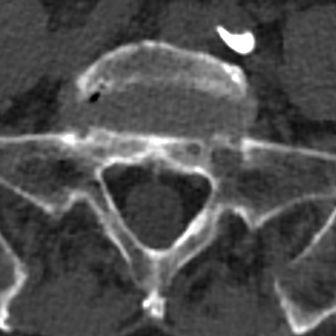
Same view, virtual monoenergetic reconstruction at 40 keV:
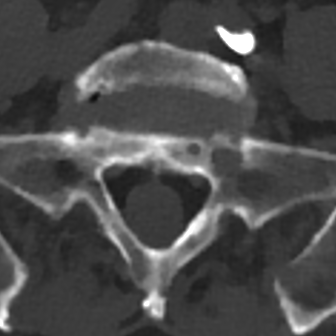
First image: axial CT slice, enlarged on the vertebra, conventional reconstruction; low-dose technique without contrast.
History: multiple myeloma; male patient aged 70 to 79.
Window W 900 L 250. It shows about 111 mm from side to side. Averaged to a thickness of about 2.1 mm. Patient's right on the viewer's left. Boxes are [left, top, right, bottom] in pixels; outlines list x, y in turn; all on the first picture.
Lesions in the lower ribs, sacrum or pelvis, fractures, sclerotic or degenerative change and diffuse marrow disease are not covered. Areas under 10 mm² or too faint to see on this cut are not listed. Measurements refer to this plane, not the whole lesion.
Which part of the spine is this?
The slice lies in the lumbar spine.
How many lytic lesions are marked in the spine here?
No focal lytic lesion is marked on this image.